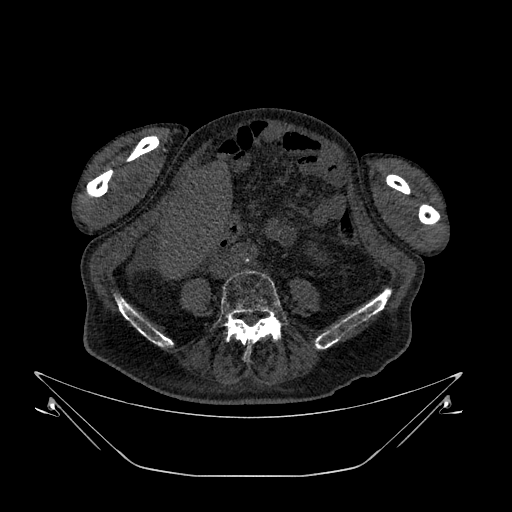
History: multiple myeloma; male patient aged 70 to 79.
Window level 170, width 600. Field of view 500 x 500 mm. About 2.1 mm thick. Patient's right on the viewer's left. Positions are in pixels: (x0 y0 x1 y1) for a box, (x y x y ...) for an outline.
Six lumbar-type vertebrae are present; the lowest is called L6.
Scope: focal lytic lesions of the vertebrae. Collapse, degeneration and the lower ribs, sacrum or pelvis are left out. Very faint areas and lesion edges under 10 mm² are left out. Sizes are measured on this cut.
CT, axial slice, full field of view, conventional reconstruction; low-dose technique without contrast.
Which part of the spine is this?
The slice lies in the lumbar spine.
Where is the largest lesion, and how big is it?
27 x 19 mm focal osteolytic lesion, in 2 parts (size of the first), (226 281 245 308) and (241 282 253 289).
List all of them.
- 27 x 19 mm focal osteolytic lesion, in 2 parts (size of the first), (226 281 245 308) and (241 282 253 289).
- 11 x 8 mm focal osteolytic lesion, at (243 301 251 308).
- 10 x 7 mm focal osteolytic lesion, at (251 274 260 281).
- 6 x 4 mm focal osteolytic lesion, at (255 287 259 292).
- 14 x 8 mm focal osteolytic lesion, at (263 294 272 306).